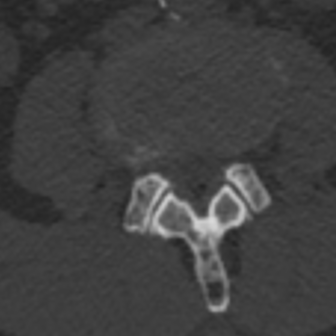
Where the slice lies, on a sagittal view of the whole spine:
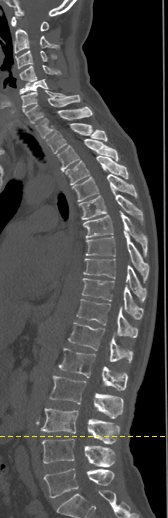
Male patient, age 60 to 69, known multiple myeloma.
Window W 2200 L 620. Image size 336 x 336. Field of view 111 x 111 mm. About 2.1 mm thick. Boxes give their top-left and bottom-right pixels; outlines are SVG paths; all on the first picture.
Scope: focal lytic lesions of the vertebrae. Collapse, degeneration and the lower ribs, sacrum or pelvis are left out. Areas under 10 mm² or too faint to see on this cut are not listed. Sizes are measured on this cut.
First image: axial CT of the spine, zoomed in, conventional reconstruction; non-contrast, dual-layer spectral CT.
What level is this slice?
The slice cuts parts of L3 and L4.
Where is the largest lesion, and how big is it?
6 mm focal osteolytic lesion, at x1=209 y1=282 x2=222 y2=296.